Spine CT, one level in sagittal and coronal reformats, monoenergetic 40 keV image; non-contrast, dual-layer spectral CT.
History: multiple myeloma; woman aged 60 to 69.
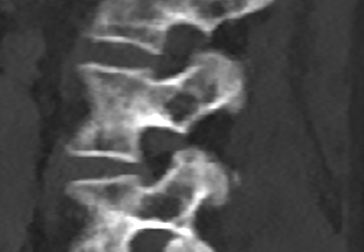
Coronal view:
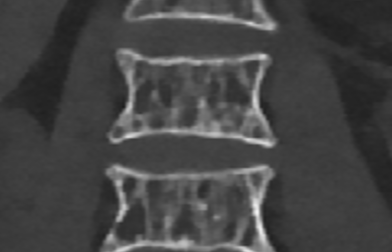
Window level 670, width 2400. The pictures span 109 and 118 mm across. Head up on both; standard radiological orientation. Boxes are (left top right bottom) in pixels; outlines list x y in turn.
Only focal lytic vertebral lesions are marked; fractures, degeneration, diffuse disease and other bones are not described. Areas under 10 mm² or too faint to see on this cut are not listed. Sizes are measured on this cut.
Lumbar spine.
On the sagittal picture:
Osteolytic lesion, partly visible, at (139 0 155 18). 5 x 3 mm osteolytic lesion, at (95 139 112 150). 4 x 4 mm osteolytic lesion, at (105 185 118 198). Osteolytic lesion, 8 x 5 mm, at (153 199 175 216).
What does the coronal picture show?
Osteolytic lesion, partly visible, at (227 0 242 12). Osteolytic lesion, 14 x 11 mm, seen as 5 separate areas, of which the first was measured, (207 70 249 107), (158 66 180 107), (133 78 154 113), (180 96 196 125) and (245 60 258 78). Osteolytic lesion, 20 x 8 mm, seen as 6 separate areas, of which the first was measured, (116 176 144 241), (224 186 248 238), (172 205 199 238), outline (151 180 160 181 161 190 165 194 173 193 172 197 163 195 158 199 156 208 160 216 157 216 149 206 149 195 145 187), (243 218 255 245) and (197 180 209 197).